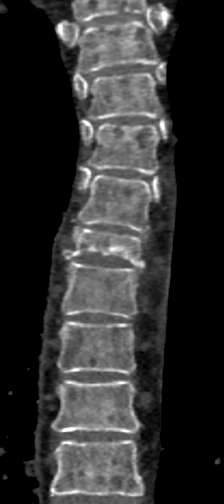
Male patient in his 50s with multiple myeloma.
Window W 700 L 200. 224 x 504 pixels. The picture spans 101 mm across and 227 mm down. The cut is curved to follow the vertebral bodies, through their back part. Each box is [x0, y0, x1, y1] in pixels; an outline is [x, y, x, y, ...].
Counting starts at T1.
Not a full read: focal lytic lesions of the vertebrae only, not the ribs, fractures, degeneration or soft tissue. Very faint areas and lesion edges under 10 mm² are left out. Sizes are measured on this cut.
Coronal CT reformat of the spine, conventional image; low-dose, no contrast.
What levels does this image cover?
Vertebrae in view: T1 to T10.
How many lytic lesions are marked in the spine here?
Five lytic lesions.
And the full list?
Lytic lesion, 14 by 5 mm, at [135, 29, 152, 57].
Lytic lesion, 10 by 4 mm, at [91, 105, 112, 114].
Lytic lesion, 9 by 6 mm, at [135, 129, 148, 147].
Lytic lesion, 18 by 7 mm, outline [74, 330, 81, 331, 83, 341, 79, 350, 71, 359, 72, 362, 70, 366, 65, 367, 63, 366, 65, 349, 69, 344, 69, 340, 73, 338, 71, 333].
Lytic lesion, 6 by 5 mm, at [112, 476, 122, 487].